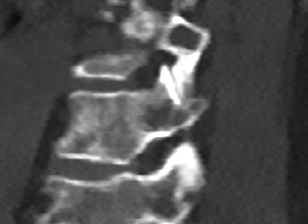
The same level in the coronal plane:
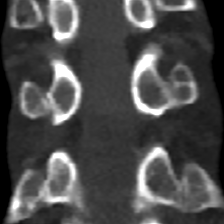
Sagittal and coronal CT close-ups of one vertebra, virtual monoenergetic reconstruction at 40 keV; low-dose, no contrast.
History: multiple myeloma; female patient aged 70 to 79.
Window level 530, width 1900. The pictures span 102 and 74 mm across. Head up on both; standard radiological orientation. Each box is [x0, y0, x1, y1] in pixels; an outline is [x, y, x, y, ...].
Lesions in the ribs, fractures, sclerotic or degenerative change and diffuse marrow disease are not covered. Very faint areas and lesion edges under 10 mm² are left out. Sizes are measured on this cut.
The pictures show the thoracic spine.
The pictures are centered on T11. Also in view: T10 and T12.
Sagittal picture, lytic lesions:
Osteolytic lesion, 14 mm, at [144, 105, 187, 125]. 11 mm osteolytic lesion, at [146, 189, 176, 217].
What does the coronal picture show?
8 mm osteolytic lesion, at [140, 84, 160, 104]. 9 mm osteolytic lesion, at [148, 169, 173, 195].
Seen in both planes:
The lesion at [144, 105, 187, 125] (sagittal) is the one at [140, 84, 160, 104] (coronal): 14 mm front to back, 7 mm side to side, 7 mm tall.
Sagittal [146, 189, 176, 217] matches coronal [148, 169, 173, 195]; AP 10 mm, transverse 8 mm, craniocaudal 9 mm.